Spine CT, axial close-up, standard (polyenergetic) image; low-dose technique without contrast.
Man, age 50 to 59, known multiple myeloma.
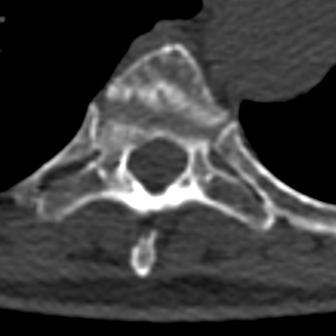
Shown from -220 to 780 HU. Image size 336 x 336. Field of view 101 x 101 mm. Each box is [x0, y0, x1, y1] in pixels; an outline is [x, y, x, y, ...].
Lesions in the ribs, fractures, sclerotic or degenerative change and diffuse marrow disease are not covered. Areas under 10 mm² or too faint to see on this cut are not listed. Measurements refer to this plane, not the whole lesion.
Region: thoracic spine.
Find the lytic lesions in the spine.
[{"label": "lytic lesion", "size": "16 x 10 mm", "location": "seen as 2 separate areas, of which the first was measured, outline [175, 50, 190, 68, 189, 92, 185, 92, 175, 83, 164, 80, 158, 71, 152, 73, 148, 67, 148, 60, 151, 57, 158, 57, 164, 62] and [132, 69, 149, 86]"}]